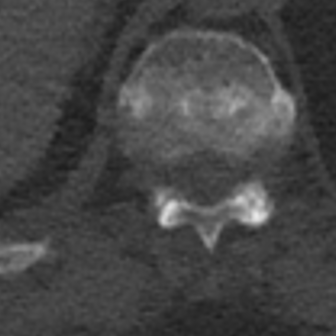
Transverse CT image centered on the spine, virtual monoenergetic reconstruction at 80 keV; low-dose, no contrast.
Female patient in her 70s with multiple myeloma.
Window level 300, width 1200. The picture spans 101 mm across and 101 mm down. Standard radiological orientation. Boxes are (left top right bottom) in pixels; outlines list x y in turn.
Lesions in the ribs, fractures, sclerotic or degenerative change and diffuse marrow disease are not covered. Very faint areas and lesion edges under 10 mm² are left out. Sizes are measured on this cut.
Region: thoracic spine.
The slice cuts parts of T11 and T12.
Vertebra: (120 32 293 208).
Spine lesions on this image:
Focal lytic lesion, 15 x 8 mm, at (171 38 215 66).
Total: one focal lytic lesion.